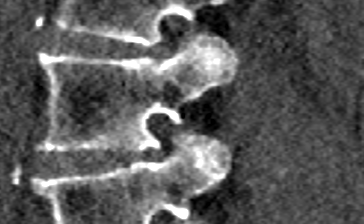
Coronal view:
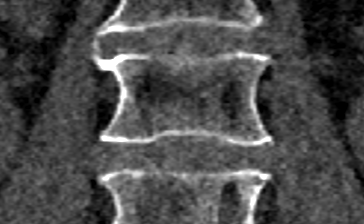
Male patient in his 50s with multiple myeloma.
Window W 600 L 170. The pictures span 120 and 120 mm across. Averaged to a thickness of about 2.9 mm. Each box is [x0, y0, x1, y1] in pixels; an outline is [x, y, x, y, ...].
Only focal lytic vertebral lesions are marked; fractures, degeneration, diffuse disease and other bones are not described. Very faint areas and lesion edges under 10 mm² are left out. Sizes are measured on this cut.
Sagittal and coronal CT close-ups of one vertebra, conventional image; low-dose technique without contrast.
Region: lumbar spine.
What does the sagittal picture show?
| Label | Size on this cut | Position |
|---|---|---|
| lytic lesion | 12 x 10 mm | [69, 88, 102, 123] |
| lytic lesion | 7 x 5 mm | [164, 85, 180, 106] |
| lytic lesion | partly visible | seen as 2 separate areas, [63, 186, 103, 223] and [127, 188, 142, 199] |
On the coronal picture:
| Label | Size on this cut | Position |
|---|---|---|
| lytic lesion | 12 x 7 mm | [221, 84, 241, 118] |
| lytic lesion | partly visible | [218, 182, 241, 223] |
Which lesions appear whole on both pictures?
The lesion at [69, 88, 102, 123] (sagittal) is the one at [221, 84, 241, 118] (coronal): 11 mm front to back, 7 mm side to side, 12 mm tall.